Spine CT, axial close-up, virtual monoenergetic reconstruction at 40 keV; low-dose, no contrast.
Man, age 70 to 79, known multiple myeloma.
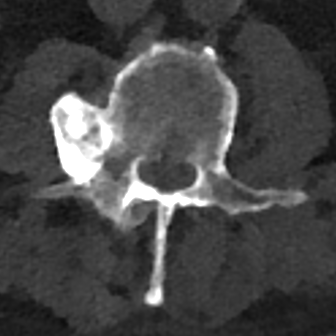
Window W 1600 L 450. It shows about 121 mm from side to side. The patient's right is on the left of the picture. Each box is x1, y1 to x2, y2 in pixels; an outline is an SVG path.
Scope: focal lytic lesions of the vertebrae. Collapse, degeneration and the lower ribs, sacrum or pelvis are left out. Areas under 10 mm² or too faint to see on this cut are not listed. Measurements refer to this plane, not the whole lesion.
Lumbar spine.
The vertebra's cross-section is at x1=42 y1=44 x2=305 y2=303.
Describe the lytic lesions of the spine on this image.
9 mm osteolytic lesion, outline M112 157H119L124 161V169L116 180L104 166L106 161Z.